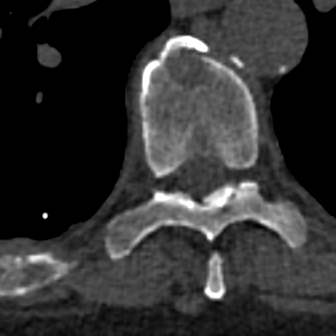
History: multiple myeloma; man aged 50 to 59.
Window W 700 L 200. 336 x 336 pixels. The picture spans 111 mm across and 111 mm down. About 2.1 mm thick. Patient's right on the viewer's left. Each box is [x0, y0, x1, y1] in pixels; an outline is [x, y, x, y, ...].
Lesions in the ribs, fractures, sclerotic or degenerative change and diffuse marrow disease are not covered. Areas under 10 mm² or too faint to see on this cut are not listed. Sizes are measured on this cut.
Axial CT of the spine, zoomed in, standard (polyenergetic) image; low-dose, no contrast.
The slice lies in the thoracic spine.
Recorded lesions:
15 x 12 mm focal osteolytic lesion, at [167, 49, 209, 86]; attenuation near 50 HU.
Summary: one focal osteolytic lesion.